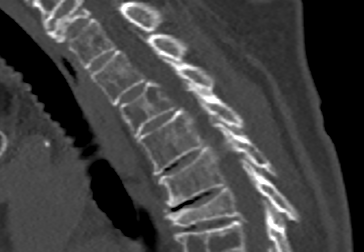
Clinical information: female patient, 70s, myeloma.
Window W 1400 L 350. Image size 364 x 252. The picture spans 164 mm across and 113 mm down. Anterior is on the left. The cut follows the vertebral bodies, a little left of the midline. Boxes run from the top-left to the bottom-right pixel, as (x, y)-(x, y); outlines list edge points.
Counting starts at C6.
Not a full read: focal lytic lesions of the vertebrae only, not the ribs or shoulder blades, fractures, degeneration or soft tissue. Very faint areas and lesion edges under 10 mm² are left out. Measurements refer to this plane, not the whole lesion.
Sagittal reconstruction of a spine CT, standard (polyenergetic) image; non-contrast, dual-layer spectral CT.
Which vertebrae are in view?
The image shows C6 to T7.
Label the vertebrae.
C6: (32, 0)-(65, 26); C7: (47, 0)-(88, 41); T1: (69, 1)-(160, 68); T2: (91, 34)-(183, 103); T3: (119, 62)-(214, 136); T4: (137, 89)-(244, 173); T5: (158, 124)-(275, 206); T6: (165, 161)-(298, 226); T7: (176, 211)-(292, 251)
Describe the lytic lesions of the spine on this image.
Partly shown focal osteolytic lesion, at (41, 0)-(53, 9).
6 mm focal osteolytic lesion, at (78, 43)-(86, 56).
8 mm focal osteolytic lesion, in 2 parts (size of the first), (113, 73)-(129, 86) and (106, 84)-(117, 95).
10 mm focal osteolytic lesion, at (124, 108)-(145, 126).
8 mm focal osteolytic lesion, at (147, 88)-(157, 103).
14 mm focal osteolytic lesion, in 2 parts (size of the first), outline (152, 134) (159, 137) (158, 141) (162, 147) (160, 153) (165, 161) (164, 163) (160, 163) (154, 158) (143, 140) and (169, 147)-(177, 154).
6 mm focal osteolytic lesion, at (174, 119)-(183, 131).
Partly shown focal osteolytic lesion, at (187, 233)-(238, 251).